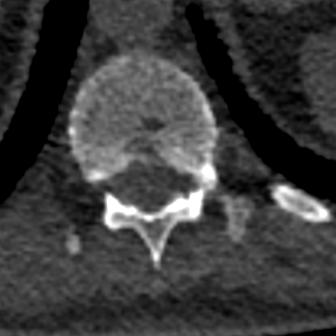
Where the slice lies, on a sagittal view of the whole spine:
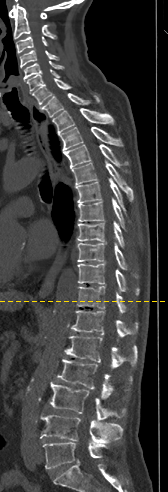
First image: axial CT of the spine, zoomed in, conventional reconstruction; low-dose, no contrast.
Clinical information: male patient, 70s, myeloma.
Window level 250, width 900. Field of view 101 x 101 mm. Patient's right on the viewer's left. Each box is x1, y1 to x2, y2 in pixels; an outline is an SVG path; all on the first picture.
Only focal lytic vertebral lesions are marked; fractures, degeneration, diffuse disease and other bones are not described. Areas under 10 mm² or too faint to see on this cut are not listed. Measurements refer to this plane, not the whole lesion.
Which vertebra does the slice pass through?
The slice passes through T11.
The vertebra's cross-section is at x1=66 y1=53 x2=251 y2=263.
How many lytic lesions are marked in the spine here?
One osteolytic lesion.
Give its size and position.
Osteolytic lesion, 6 by 4 mm, at x1=144 y1=118 x2=162 y2=130.